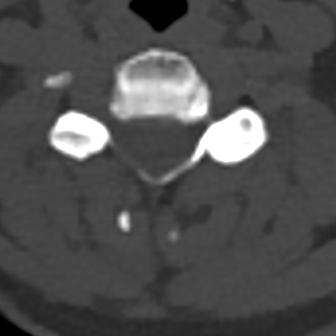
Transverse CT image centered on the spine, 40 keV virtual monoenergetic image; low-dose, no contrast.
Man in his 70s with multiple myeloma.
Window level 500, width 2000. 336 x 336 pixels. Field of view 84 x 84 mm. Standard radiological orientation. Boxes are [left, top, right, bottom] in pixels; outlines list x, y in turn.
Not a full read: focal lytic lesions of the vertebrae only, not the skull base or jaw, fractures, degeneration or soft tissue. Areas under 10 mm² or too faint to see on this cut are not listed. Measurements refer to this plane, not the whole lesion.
Cervical spine.
The slice cuts parts of C4 and C5.
Lesions:
No lytic lesion is recorded on this cut.